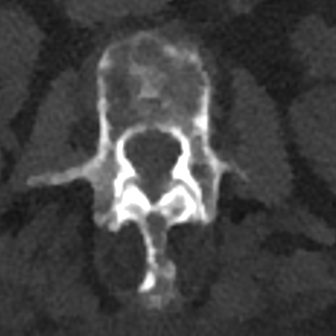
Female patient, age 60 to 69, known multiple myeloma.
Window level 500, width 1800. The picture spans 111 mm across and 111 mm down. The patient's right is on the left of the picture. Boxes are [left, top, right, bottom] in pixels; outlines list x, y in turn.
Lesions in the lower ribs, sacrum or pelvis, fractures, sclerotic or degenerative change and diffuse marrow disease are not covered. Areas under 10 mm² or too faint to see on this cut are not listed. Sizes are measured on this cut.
Axial CT slice, enlarged on the vertebra, 40 keV virtual monoenergetic image; low-dose, no contrast.
Region: lumbar spine.
Levels in the slice: L2 and L3.
L3 lies at [31, 31, 227, 227].
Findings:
Focal osteolytic lesion, 21 x 7 mm, at [109, 69, 131, 131].